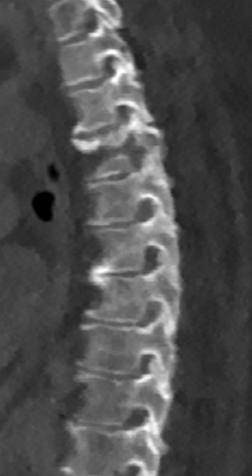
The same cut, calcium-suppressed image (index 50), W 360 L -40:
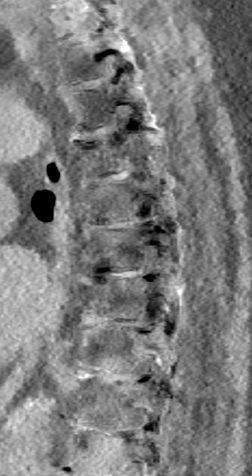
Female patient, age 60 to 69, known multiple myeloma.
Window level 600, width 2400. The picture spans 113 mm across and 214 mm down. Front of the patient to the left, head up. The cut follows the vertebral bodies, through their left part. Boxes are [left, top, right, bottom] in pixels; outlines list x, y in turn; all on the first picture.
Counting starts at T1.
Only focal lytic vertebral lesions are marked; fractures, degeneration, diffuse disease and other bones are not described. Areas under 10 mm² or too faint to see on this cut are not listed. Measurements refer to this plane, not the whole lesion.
First image: sagittal reconstruction of a spine CT, monoenergetic 40 keV image; low-dose technique without contrast.
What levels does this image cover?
The image shows T1 to T10.
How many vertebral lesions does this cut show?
Two osteolytic lesions.
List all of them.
Osteolytic lesion, 1.2 x 0.7 cm, at [57, 5, 74, 30].
Osteolytic lesion, 1.2 x 0.8 cm, at [88, 435, 113, 453].